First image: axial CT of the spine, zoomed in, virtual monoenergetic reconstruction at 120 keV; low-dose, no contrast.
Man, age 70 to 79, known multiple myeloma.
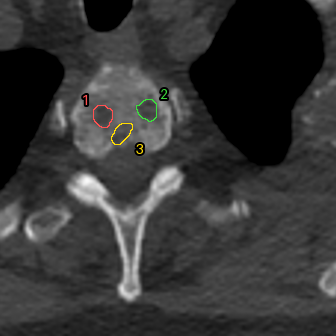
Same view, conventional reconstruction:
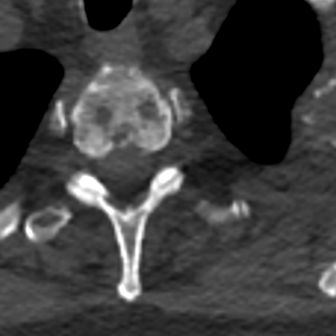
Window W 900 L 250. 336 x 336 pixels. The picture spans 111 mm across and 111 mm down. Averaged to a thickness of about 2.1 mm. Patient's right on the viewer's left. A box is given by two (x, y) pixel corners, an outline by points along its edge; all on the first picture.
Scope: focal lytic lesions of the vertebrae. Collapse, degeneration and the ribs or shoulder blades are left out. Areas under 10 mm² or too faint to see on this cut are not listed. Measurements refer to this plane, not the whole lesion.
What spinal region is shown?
The slice lies in the thoracic spine.
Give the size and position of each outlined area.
1. 0.7 x 0.6 cm lytic lesion, at (94, 106)-(111, 126).
2. 0.7 x 0.6 cm lytic lesion, at (137, 100)-(155, 120).
3. 0.8 x 0.4 cm lytic lesion, at (112, 124)-(131, 143).